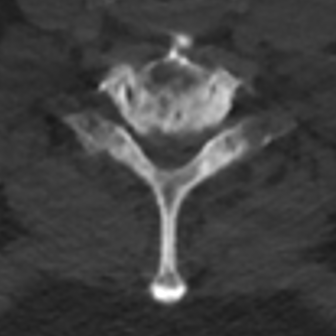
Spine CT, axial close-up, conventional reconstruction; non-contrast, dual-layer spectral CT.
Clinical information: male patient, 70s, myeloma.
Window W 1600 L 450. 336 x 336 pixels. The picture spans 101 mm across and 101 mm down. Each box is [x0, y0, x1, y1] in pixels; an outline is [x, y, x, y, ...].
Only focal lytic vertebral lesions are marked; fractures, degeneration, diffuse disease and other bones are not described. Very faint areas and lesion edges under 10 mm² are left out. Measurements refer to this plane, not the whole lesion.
Region: cervical spine.
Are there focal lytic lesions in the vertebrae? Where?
Focal osteolytic lesion, 0.7 x 0.6 cm, at [151, 65, 172, 83].
Total: one focal osteolytic lesion.